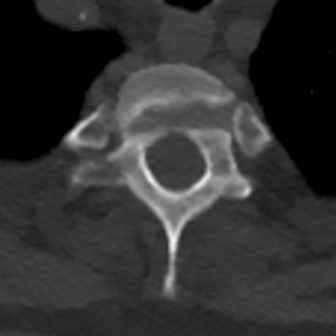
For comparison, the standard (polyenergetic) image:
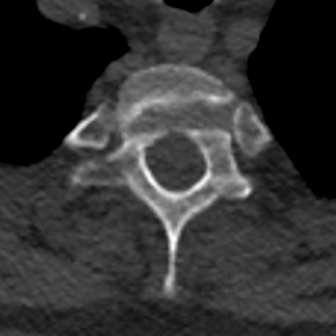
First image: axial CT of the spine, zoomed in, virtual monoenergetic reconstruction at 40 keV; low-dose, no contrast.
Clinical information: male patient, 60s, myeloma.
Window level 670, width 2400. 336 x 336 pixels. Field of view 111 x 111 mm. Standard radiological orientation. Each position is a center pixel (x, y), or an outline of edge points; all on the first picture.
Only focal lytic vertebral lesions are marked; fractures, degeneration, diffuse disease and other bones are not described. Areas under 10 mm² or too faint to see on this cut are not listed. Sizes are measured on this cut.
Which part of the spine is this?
Thoracic spine.
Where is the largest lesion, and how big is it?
No lytic lesion was outlined on this cut.